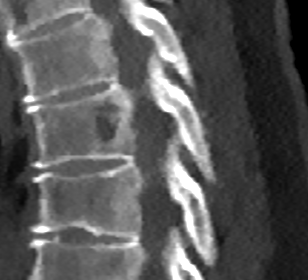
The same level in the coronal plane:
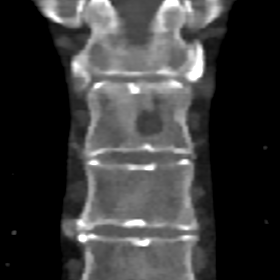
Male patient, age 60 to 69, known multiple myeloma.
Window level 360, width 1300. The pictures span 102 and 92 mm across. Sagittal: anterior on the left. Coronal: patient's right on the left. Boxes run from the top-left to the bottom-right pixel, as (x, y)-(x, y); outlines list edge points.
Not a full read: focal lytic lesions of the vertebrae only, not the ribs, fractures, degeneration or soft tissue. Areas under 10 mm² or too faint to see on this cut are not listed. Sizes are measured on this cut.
Spine CT, one level in sagittal and coronal reformats, virtual monoenergetic reconstruction at 40 keV; low-dose technique without contrast.
Thoracic spine.
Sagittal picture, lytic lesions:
[{"label": "osteolytic lesion", "size": "partly shown", "location": "(6, 0)-(26, 24)"},
{"label": "osteolytic lesion", "size": "12 mm", "location": "(94, 105)-(115, 141)"}]
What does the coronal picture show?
[{"label": "osteolytic lesion", "size": "8 mm", "location": "(99, 94)-(111, 114)"},
{"label": "osteolytic lesion", "size": "14 mm", "location": "(135, 97)-(164, 136)"}]
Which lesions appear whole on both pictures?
Sagittal (94, 105)-(115, 141) matches coronal (135, 97)-(164, 136); AP 7 mm, transverse 10 mm, craniocaudal 13 mm.